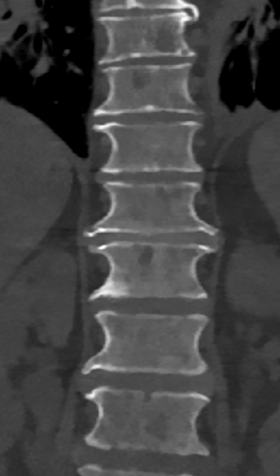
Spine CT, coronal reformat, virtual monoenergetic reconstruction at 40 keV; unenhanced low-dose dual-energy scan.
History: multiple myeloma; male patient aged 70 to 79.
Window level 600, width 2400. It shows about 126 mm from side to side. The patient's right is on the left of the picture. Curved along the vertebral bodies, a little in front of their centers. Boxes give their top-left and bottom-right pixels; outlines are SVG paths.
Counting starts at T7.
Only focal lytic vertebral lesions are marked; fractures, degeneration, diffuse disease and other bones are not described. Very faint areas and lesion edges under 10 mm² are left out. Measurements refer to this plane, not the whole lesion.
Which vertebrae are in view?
The image shows T7 to L3.
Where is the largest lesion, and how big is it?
Osteolytic lesion, 15 mm, outline M158 26L168 29L172 36H178L180 49L158 50L155 47V42L151 38L155 39L157 37L156 28Z.
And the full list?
- Osteolytic lesion, 15 mm, outline M158 26L168 29L172 36H178L180 49L158 50L155 47V42L151 38L155 39L157 37L156 28Z.
- Osteolytic lesion, 8 mm, at x1=133 y1=71 x2=143 y2=88.
- Osteolytic lesion, 11 mm, at x1=157 y1=189 x2=180 y2=202.
- Osteolytic lesion, 9 mm, at x1=138 y1=247 x2=152 y2=265.